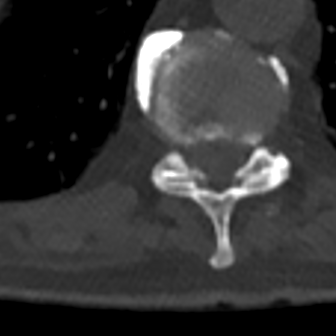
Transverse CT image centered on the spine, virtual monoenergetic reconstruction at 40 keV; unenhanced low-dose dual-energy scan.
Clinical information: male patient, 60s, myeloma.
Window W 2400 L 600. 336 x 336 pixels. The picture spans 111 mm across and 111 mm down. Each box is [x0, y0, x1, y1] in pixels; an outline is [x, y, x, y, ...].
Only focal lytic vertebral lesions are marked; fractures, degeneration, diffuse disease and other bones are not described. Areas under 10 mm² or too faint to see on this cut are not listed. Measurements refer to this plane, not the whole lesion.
Thoracic spine.
The slice cuts parts of T10 and T11.
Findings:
No lytic lesion was outlined on this cut.